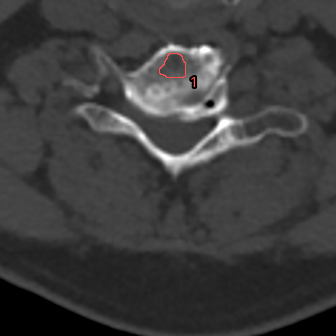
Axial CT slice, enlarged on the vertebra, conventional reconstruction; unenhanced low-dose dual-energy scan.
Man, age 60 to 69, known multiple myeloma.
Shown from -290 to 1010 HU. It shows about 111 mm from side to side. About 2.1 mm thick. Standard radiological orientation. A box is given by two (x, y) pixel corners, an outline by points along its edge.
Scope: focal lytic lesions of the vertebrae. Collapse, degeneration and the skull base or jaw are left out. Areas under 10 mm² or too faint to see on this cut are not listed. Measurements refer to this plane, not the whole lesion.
The slice lies in the cervical spine.
Levels in the slice: C6 and C7.
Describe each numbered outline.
1. Focal osteolytic lesion, 0.9 x 0.7 cm, at (160, 54)-(184, 76).